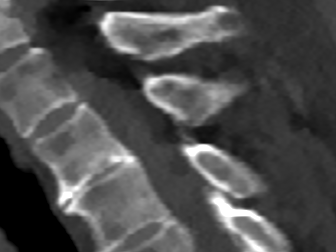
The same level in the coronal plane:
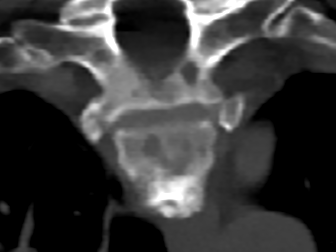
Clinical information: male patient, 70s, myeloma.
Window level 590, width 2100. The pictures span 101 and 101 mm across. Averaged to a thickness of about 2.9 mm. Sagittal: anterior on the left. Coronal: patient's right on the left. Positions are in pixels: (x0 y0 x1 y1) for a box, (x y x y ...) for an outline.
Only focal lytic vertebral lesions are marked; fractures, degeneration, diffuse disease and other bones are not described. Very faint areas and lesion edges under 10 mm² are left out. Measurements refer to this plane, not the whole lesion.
Spine CT, one level in sagittal and coronal reformats, 40 keV virtual monoenergetic image; unenhanced low-dose dual-energy scan.
Region: cervical and thoracic spine.
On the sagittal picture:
| Label | Size on this cut | Position |
|---|---|---|
| focal osteolytic lesion | partly shown | (0 86 16 101) |
| focal osteolytic lesion | 7 by 5 mm | (49 132 69 154) |
| focal osteolytic lesion | 4 by 3 mm | (65 166 77 177) |
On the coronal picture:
| Finding | Size | Location |
|---|---|---|
| focal osteolytic lesion | 6 by 4 mm | (184 68 196 86) |
| focal osteolytic lesion | 8 by 6 mm | (142 134 162 156) |
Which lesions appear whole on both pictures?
Sagittal (49 132 69 154) matches coronal (142 134 162 156).